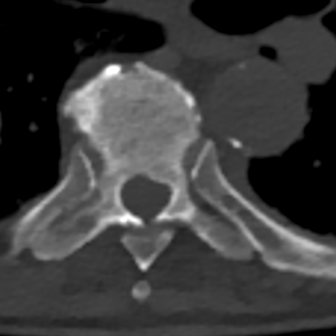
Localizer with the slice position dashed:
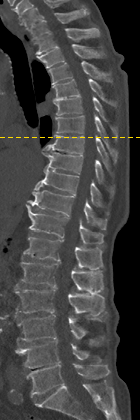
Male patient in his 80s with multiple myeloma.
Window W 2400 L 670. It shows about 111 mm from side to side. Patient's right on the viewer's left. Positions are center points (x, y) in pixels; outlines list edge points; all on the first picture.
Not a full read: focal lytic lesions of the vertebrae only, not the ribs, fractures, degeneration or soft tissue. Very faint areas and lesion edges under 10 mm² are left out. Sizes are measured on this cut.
Top picture: spine CT, axial close-up, 40 keV virtual monoenergetic image; unenhanced low-dose dual-energy scan.
Levels in the slice: T6 and T7.
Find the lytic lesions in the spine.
No focal lytic lesion is marked on this image.